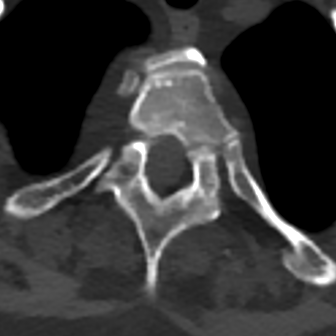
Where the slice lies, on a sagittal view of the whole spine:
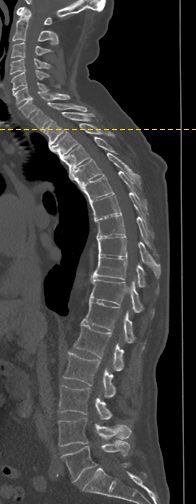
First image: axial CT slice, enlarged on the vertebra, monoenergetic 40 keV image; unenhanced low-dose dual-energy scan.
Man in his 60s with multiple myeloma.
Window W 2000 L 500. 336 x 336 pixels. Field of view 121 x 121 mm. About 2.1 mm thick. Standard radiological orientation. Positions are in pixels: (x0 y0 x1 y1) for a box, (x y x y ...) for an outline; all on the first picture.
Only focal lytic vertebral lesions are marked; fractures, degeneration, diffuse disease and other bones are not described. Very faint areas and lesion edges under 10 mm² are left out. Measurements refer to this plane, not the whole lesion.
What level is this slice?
Levels in the slice: T1, T2 and T3.
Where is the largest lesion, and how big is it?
No lytic lesion is recorded on this cut.